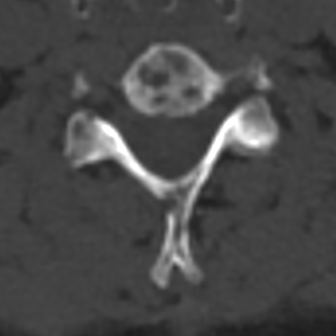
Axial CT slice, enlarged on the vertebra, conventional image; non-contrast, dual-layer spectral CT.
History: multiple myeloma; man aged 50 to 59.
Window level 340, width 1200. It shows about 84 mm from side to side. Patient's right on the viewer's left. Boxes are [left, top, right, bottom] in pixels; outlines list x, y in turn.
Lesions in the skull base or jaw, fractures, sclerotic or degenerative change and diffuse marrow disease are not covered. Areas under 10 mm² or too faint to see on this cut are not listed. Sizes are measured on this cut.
Region: cervical spine.
Levels in the slice: C5 and C6.
Lesions:
7 mm focal lytic lesion, at [142, 70, 168, 85]. 5 mm focal lytic lesion, at [169, 55, 184, 73].
Total: two focal lytic lesions.